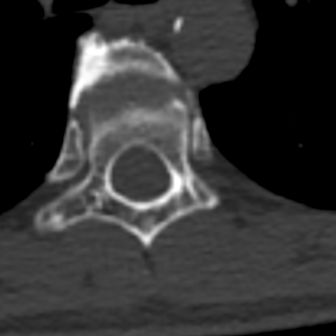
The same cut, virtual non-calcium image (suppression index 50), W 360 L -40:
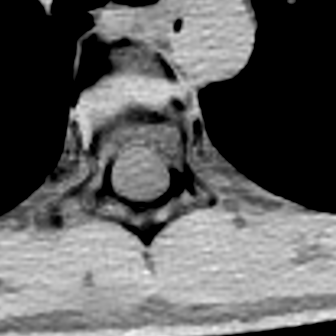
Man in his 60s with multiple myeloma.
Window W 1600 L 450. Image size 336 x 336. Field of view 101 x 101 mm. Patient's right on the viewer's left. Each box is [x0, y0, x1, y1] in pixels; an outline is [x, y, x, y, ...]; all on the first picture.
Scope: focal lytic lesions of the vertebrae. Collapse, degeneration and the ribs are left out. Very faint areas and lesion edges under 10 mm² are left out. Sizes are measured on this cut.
Top picture: axial CT of the spine, zoomed in, standard (polyenergetic) image; non-contrast, dual-layer spectral CT.
Region: thoracic spine.
Vertebra: [37, 98, 218, 244].
Recorded lesions:
No lytic lesion was outlined on this cut.